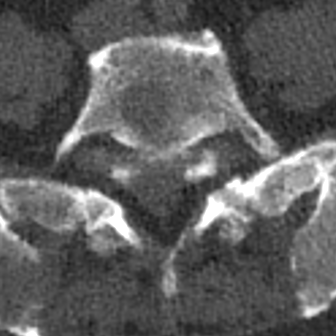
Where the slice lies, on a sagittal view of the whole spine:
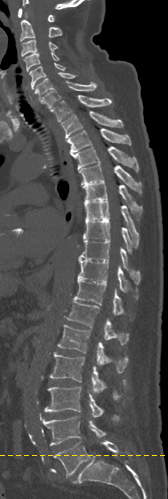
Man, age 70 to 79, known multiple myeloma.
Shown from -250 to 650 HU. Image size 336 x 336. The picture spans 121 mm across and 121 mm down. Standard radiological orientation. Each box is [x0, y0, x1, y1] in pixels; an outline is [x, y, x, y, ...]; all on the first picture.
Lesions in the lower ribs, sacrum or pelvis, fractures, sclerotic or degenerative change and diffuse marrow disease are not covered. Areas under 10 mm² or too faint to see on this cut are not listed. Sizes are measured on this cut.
First image: axial CT slice, enlarged on the vertebra, 80 keV virtual monoenergetic image; low-dose technique without contrast.
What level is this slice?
Level: L5.
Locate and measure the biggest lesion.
Osteolytic lesion, 20 x 17 mm, at [119, 81, 168, 134].
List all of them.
- Osteolytic lesion, 20 x 17 mm, at [119, 81, 168, 134].
- Osteolytic lesion, 5 x 4 mm, at [200, 67, 213, 79].